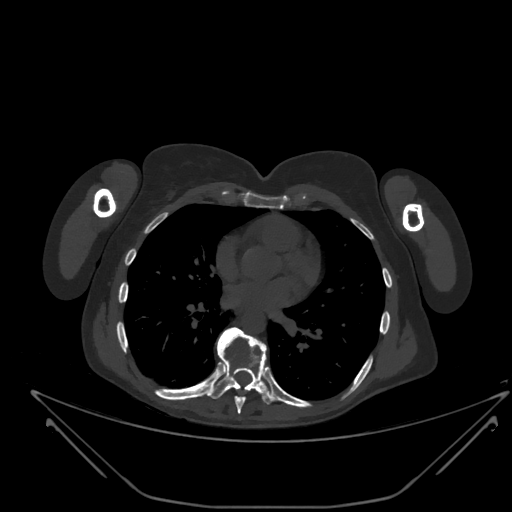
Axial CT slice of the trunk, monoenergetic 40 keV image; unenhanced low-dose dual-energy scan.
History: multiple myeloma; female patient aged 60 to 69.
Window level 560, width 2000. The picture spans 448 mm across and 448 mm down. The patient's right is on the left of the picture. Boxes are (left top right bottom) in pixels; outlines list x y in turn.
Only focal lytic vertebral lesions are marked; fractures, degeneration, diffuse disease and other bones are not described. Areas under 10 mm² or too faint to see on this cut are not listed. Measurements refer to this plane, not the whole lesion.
The slice lies in the thoracic spine.
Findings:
[{"label": "focal osteolytic lesion", "size": "3.8 x 3.3 cm", "location": "outline (238 337 247 341 251 351 255 346 258 346 261 352 256 375 249 367 245 366 237 367 230 375 231 364 229 360 224 357 226 353 224 351)"}]